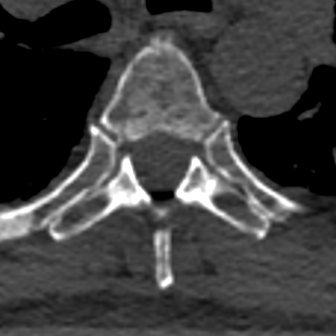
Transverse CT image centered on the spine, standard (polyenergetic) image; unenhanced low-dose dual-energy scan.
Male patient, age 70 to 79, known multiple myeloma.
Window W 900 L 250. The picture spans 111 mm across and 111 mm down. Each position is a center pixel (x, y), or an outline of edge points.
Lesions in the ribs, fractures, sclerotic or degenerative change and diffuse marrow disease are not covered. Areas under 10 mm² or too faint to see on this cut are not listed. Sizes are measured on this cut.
The slice lies in the thoracic spine.
Levels in the slice: T5 and T6.
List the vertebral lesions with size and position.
Focal lytic lesion, 0.8 x 0.5 cm, at center (119, 110). Focal lytic lesion, 0.9 x 0.6 cm, at center (160, 95); about 80 HU inside. 0.4 x 0.3 cm focal lytic lesion, at center (185, 76).
Summary: three focal lytic lesions.